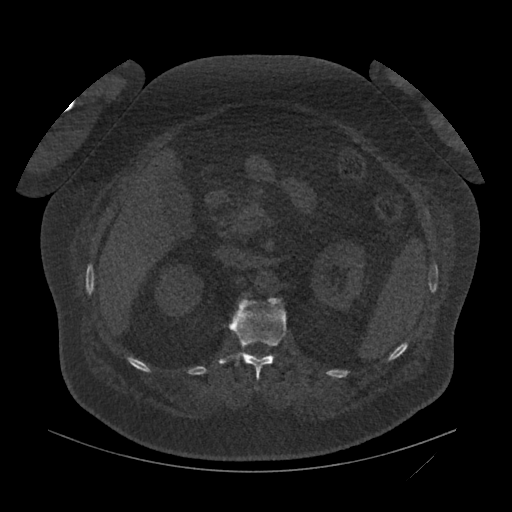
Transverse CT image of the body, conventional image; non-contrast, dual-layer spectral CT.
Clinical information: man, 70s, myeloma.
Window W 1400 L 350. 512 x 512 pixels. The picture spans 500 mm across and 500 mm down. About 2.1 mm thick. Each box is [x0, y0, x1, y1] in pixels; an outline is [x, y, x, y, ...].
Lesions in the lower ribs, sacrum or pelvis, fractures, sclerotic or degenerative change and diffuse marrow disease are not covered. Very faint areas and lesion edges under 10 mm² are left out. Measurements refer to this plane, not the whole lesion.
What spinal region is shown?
The slice lies in the lumbar spine.
This is L1.
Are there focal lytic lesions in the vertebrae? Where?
No focal lytic lesion is marked on this image.